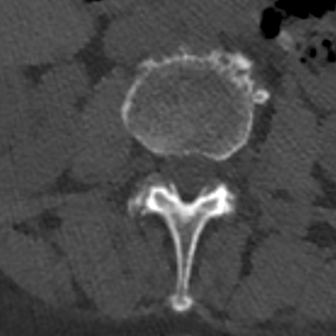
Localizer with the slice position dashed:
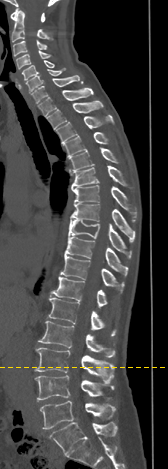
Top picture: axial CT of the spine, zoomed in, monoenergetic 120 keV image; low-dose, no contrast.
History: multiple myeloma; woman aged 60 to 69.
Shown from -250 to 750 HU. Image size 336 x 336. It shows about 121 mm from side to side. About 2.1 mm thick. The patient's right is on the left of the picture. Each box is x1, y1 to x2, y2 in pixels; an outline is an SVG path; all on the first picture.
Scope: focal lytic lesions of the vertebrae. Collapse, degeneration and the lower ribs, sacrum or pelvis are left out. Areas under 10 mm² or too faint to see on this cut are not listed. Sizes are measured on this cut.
This is L3.
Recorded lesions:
No lytic lesion was outlined on this cut.